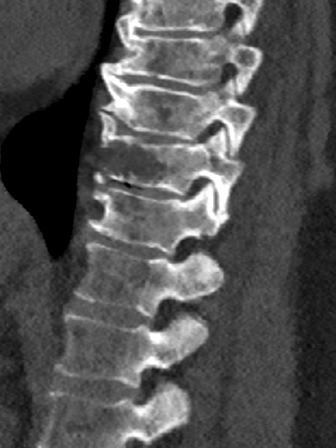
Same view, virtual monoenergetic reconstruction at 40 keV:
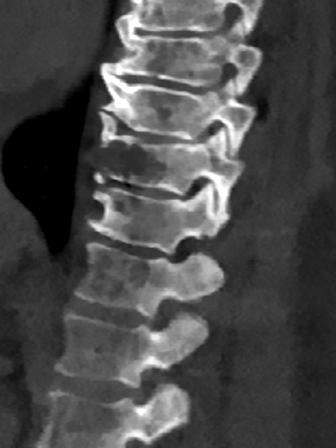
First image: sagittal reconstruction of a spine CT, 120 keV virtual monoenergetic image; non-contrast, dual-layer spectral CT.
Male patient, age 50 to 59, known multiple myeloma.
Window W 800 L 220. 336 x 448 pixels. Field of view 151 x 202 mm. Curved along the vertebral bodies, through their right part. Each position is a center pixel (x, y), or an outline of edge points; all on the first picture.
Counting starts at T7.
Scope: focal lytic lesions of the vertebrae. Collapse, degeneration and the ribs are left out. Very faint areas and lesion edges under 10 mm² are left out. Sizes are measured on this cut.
Vertebrae in view: T7 to L2.
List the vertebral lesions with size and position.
| Label | Size on this cut | Position |
|---|---|---|
| focal osteolytic lesion | 0.9 x 0.4 cm | center (157, 66) |
| focal osteolytic lesion | 0.7 x 0.6 cm | center (164, 115) |
| focal osteolytic lesion | 2.8 x 1.6 cm | outline (113, 141) (124, 143) (127, 149) (135, 144) (148, 152) (149, 157) (166, 166) (161, 172) (162, 177) (146, 178) (137, 174) (124, 177) (109, 170) (108, 149) |
| focal osteolytic lesion | 1.0 x 0.5 cm | center (115, 290) |
| focal osteolytic lesion | 1.0 x 0.8 cm | center (139, 271) |
| focal osteolytic lesion | partly visible | center (54, 438) |